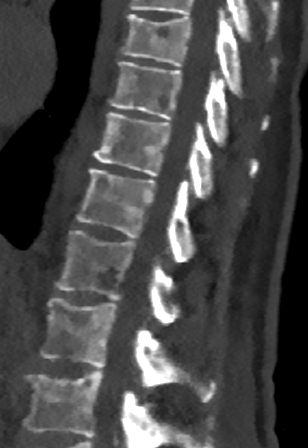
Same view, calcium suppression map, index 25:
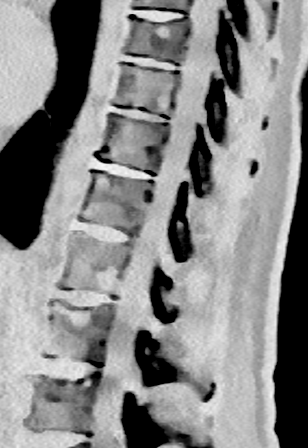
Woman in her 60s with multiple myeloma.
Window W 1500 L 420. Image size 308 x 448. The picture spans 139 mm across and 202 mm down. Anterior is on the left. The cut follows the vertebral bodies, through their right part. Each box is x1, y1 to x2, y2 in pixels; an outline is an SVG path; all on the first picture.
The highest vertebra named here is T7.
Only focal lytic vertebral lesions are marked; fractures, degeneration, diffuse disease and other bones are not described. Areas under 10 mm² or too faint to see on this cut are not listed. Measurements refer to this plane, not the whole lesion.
First image: spine CT, sagittal reformat, monoenergetic 40 keV image; low-dose technique without contrast.
Levels shown: T7 to L2.
Findings:
Osteolytic lesion, 6 x 5 mm, at x1=156 y1=27 x2=167 y2=37.
Osteolytic lesion, 7 x 4 mm, at x1=158 y1=95 x2=167 y2=109.
Osteolytic lesion, 11 x 8 mm, at x1=97 y1=267 x2=117 y2=289.
Osteolytic lesion, 5 x 3 mm, at x1=164 y1=295 x2=171 y2=304.
Osteolytic lesion, 17 x 7 mm, outline M54 304L74 313L89 312V318L83 325L74 324L63 312H56L53 306Z.